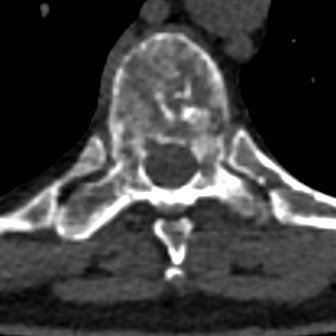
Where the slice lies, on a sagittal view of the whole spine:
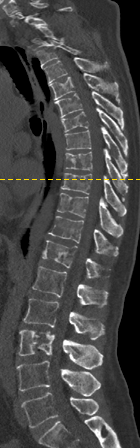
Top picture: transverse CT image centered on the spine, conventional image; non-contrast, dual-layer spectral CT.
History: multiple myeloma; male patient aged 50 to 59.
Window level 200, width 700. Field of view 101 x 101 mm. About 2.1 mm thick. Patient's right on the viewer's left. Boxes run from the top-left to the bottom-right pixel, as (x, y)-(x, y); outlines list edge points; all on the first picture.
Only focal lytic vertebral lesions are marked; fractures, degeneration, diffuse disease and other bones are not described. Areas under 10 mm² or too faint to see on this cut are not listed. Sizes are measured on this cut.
The slice cuts parts of T8 and T9.
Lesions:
Lytic lesion, 25 x 14 mm, seen as 3 separate areas, of which the first was measured, outline (181, 62) (192, 63) (194, 74) (202, 76) (212, 89) (210, 103) (215, 108) (222, 109) (226, 123) (224, 133) (214, 135) (211, 132) (215, 125) (211, 122) (210, 112) (205, 107) (182, 104) (173, 110) (166, 104) (168, 81) (181, 76) (178, 70) (178, 64), outline (134, 56) (150, 63) (160, 73) (158, 78) (146, 76) (144, 79) (144, 84) (150, 89) (161, 114) (157, 126) (152, 125) (148, 105) (138, 92) (133, 90) (129, 82) (126, 64) and (165, 121)-(193, 139).